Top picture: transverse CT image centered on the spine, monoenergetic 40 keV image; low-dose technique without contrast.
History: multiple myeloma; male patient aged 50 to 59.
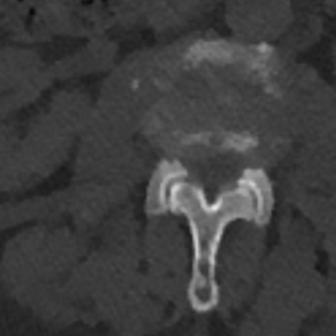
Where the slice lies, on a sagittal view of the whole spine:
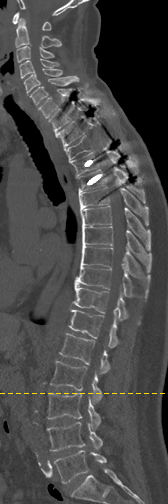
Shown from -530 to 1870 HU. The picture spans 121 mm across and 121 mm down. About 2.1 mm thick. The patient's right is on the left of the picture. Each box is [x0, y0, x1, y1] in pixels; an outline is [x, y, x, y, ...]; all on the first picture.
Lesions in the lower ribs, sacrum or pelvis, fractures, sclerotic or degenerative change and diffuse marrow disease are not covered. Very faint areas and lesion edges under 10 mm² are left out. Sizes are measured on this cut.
Levels in the slice: L2 and L3.
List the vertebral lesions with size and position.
No lytic lesion is recorded on this cut.